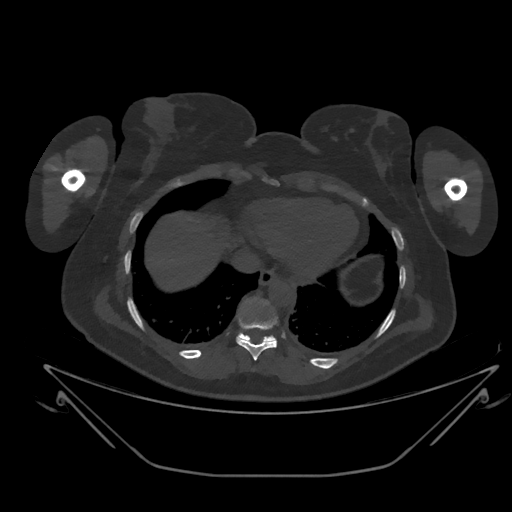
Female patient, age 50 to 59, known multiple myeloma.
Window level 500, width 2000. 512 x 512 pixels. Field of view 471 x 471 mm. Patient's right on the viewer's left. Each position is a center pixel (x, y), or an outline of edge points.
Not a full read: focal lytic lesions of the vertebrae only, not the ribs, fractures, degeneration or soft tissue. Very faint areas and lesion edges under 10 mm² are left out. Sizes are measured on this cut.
Transverse CT image of the body, 40 keV virtual monoenergetic image; low-dose technique without contrast.
Region: thoracic spine.
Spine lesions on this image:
No focal lytic lesion is marked on this image.